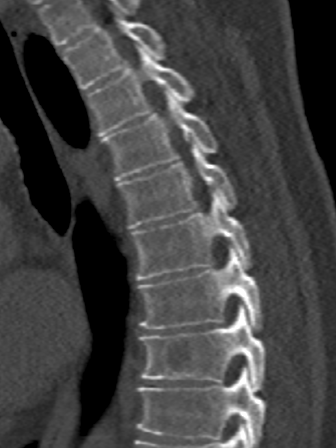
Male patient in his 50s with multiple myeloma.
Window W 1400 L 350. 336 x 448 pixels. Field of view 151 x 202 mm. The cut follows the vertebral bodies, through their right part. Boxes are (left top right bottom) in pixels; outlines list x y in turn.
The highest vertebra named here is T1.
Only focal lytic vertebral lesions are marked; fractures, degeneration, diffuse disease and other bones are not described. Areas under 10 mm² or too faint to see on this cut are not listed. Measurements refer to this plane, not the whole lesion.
Spine CT, sagittal reformat, conventional reconstruction; low-dose, no contrast.
Vertebrae in view: T1 to T10.
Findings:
Partly shown focal osteolytic lesion, at (45 0 74 14); mean about 90 HU.
14 x 11 mm focal osteolytic lesion, at (168 340 191 369); mean about 60 HU.